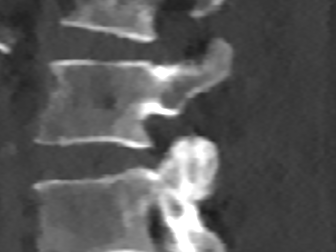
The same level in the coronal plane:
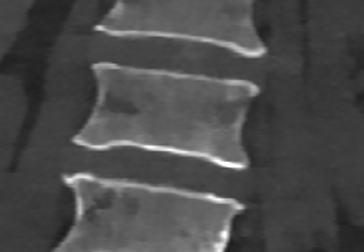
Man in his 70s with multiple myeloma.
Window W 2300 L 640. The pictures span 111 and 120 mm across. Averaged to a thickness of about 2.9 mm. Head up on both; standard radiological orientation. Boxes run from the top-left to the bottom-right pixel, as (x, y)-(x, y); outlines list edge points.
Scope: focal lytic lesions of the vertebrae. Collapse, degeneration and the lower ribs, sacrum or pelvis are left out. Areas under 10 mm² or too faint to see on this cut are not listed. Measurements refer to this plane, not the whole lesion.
Spine CT, one level in sagittal and coronal reformats, 40 keV virtual monoenergetic image; low-dose technique without contrast.
Lumbar spine.
The pictures are centered on L3. Also in view: L2 and L4.
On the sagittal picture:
0.8 x 0.6 cm focal osteolytic lesion, at (93, 93)-(116, 110). Focal osteolytic lesion, 1.1 x 0.6 cm, outline (54, 190) (58, 190) (61, 194) (74, 195) (78, 212) (76, 215) (64, 209) (62, 199) (52, 197).
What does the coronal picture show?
1.4 x 0.7 cm focal osteolytic lesion, at (100, 92)-(140, 115). Focal osteolytic lesion, 1.4 x 0.7 cm, outline (108, 190) (113, 192) (113, 206) (96, 210) (96, 215) (101, 219) (98, 225) (95, 219) (86, 222) (85, 210) (94, 204) (94, 199) (100, 198).
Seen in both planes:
Sagittal (93, 93)-(116, 110) matches coronal (100, 92)-(140, 115); AP 8 mm, transverse 13 mm, craniocaudal 8 mm.
Sagittal (52, 190)-(78, 215) matches coronal (85, 190)-(113, 225); AP 9 mm, transverse 9 mm, craniocaudal 12 mm.